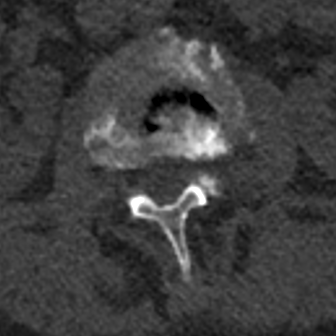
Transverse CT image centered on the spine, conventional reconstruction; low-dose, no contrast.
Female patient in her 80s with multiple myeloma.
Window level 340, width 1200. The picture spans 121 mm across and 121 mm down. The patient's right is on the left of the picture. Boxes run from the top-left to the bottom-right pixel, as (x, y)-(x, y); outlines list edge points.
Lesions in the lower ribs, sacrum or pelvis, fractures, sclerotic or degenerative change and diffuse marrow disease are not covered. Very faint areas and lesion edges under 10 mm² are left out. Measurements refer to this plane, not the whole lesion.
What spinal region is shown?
Region: lumbar spine.
Vertebra: (84, 117)-(226, 276).
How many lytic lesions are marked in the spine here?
No focal lytic lesion is marked on this image.